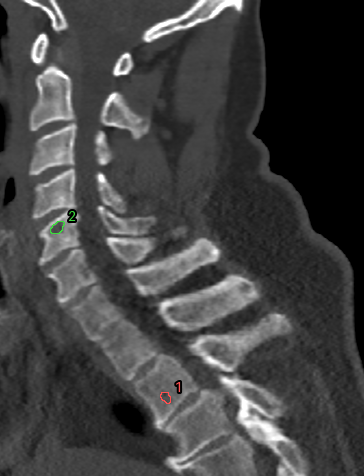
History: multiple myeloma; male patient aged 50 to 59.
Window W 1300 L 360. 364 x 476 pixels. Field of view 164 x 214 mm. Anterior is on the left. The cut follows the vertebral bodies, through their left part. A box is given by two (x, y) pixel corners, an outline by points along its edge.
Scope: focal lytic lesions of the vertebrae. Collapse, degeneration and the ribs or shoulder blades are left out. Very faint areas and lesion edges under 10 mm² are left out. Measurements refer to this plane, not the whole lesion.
Spine CT, sagittal reformat, conventional image; low-dose technique without contrast.
The image shows C1 to T4.
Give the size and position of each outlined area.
1. 5 by 3 mm focal lytic lesion, at (161, 393)-(169, 402).
2. Focal lytic lesion, 7 by 4 mm, at (51, 222)-(63, 232).